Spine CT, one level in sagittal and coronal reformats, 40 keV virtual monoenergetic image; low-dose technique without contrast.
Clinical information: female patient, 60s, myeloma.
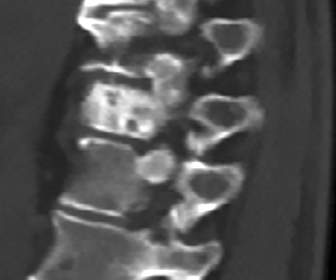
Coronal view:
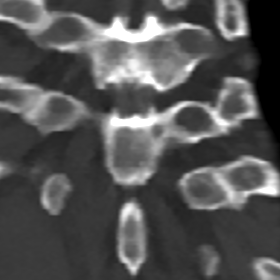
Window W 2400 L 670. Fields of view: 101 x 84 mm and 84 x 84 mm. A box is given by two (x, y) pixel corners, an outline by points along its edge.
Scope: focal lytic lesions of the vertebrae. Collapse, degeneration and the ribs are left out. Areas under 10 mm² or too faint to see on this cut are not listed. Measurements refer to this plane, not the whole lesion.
The pictures show the thoracic spine.
Centered on T9. Neighbors in view: T7, T8, T10 and T11.
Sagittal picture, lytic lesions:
Focal lytic lesion, 9 x 6 mm, at (210, 102)-(238, 125).
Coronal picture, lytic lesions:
Focal lytic lesion, 9 x 7 mm, at (177, 107)-(205, 130).
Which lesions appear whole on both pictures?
The lesion at (210, 102)-(238, 125) (sagittal) is the one at (177, 107)-(205, 130) (coronal): 8 mm front to back, 8 mm side to side, 7 mm tall.